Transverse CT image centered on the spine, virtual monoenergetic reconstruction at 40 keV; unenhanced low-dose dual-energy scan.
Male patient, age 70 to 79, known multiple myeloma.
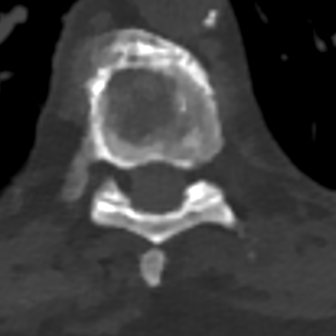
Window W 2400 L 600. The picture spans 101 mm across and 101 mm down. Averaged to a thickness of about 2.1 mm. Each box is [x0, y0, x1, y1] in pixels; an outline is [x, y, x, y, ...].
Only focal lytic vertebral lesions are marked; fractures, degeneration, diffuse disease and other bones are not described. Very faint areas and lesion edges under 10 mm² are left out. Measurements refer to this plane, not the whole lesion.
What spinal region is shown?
Thoracic spine.
Levels in the slice: T8, T9 and T10.
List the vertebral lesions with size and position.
23 mm focal lytic lesion, outline [132, 68, 160, 75, 175, 83, 175, 92, 170, 98, 171, 119, 142, 136, 138, 142, 121, 138, 119, 117, 111, 112, 121, 76].